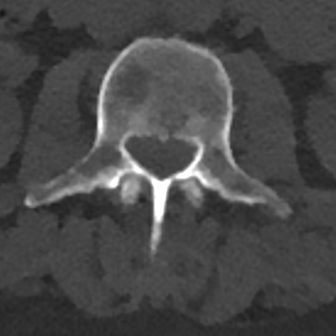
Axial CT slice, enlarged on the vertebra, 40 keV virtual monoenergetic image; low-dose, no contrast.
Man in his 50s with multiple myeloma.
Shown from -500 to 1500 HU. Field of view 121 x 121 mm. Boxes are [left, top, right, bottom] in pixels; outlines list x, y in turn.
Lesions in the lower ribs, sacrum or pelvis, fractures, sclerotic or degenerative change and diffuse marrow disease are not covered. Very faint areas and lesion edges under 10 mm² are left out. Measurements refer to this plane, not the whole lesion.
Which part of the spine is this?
The slice lies in the lumbar spine.
The vertebra's cross-section is at [26, 39, 290, 240].
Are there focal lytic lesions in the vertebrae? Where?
- 14 by 10 mm osteolytic lesion, at [117, 66, 145, 101].